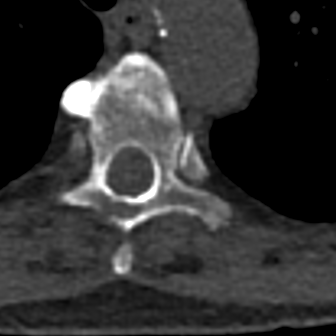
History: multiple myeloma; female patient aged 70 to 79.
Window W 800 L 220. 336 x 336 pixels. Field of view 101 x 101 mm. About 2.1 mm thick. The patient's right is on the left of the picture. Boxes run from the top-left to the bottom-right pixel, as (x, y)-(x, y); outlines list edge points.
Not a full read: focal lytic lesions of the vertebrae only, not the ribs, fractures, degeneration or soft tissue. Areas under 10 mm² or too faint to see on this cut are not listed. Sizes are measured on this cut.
Spine CT, axial close-up, conventional image; low-dose, no contrast.
The slice lies in the thoracic spine.
Spine lesions on this image:
- Lytic lesion, 1.2 x 0.5 cm, at (99, 196)-(137, 217).